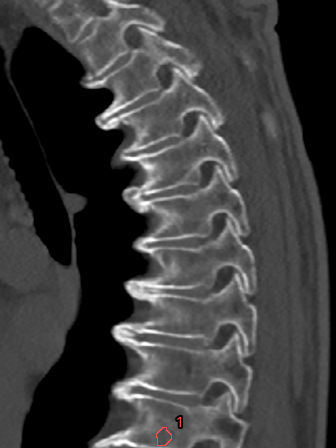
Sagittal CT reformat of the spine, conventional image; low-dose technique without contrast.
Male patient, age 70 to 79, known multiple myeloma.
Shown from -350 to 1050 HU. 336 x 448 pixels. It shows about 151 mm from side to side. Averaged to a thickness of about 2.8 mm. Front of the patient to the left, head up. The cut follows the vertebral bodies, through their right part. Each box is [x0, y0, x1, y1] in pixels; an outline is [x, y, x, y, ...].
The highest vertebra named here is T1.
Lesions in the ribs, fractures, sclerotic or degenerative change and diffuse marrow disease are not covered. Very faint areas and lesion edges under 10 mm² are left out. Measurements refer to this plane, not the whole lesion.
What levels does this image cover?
Levels shown: T1 to T10.
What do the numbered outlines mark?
1. 8 x 6 mm lytic lesion, at [157, 428, 170, 444].